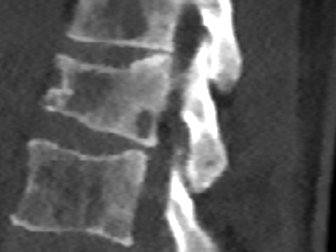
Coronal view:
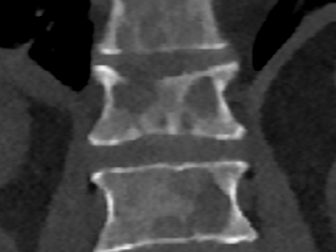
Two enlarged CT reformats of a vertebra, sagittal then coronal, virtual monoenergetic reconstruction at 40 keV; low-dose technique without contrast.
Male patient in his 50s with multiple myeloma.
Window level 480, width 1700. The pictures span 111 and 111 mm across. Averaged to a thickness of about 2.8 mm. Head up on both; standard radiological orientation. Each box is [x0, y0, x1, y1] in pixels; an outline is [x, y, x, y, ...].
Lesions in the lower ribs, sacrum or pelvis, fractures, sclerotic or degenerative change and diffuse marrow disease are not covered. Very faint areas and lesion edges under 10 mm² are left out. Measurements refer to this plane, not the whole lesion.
Region: thoracic and lumbar spine.
Centered on L1. Neighbors in view: T12 and L2.
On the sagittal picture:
| Label | Size on this cut | Position |
|---|---|---|
| osteolytic lesion | partly visible | outline [108, 0, 138, 0, 146, 29, 138, 36, 123, 37, 122, 27, 117, 25, 117, 35, 111, 37, 105, 26, 107, 20, 97, 16, 108, 5] |
| osteolytic lesion | 18 mm | outline [91, 70, 106, 73, 113, 80, 113, 87, 104, 104, 96, 110, 88, 110, 83, 114, 77, 110, 69, 110, 66, 102, 74, 93, 72, 85, 75, 74] |
| osteolytic lesion | 9 mm | outline [143, 111, 149, 112, 152, 116, 152, 125, 146, 137, 139, 136, 139, 129, 136, 125, 136, 116] |
| osteolytic lesion | 15 mm | seen as 3 separate areas, of which the first was measured, outline [52, 160, 60, 160, 65, 166, 69, 166, 76, 160, 76, 170, 69, 177, 56, 166, 54, 175, 62, 179, 57, 186, 53, 183, 37, 183, 36, 175], [89, 183, 101, 207] and [62, 188, 79, 199] |
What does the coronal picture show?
| Label | Size on this cut | Position |
|---|---|---|
| osteolytic lesion | 15 mm | seen as 2 separate areas, of which the first was measured, outline [117, 82, 125, 84, 150, 82, 154, 85, 157, 98, 142, 113, 131, 116, 126, 109, 118, 110, 113, 105, 115, 102, 113, 86] and outline [204, 76, 210, 78, 215, 90, 215, 117, 210, 121, 198, 117, 195, 112, 189, 116, 186, 102, 189, 86] |
| osteolytic lesion | 12 mm | outline [166, 216, 176, 217, 179, 222, 185, 224, 184, 236, 158, 237, 150, 231, 156, 218, 162, 219] |
| osteolytic lesion | 22 mm | outline [205, 167, 212, 173, 218, 187, 229, 197, 227, 224, 219, 232, 203, 233, 202, 231, 202, 215, 196, 197, 202, 191, 202, 170] |